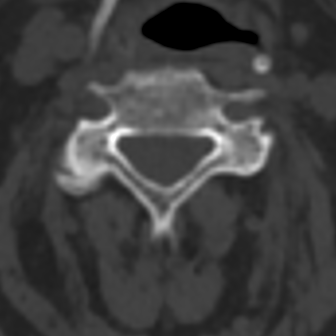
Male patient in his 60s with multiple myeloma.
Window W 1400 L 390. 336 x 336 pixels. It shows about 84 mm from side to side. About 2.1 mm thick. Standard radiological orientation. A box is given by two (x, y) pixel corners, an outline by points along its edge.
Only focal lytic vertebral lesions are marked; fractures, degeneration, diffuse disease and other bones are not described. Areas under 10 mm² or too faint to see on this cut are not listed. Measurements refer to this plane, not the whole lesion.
Transverse CT image centered on the spine, conventional image; non-contrast, dual-layer spectral CT.
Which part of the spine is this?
The slice lies in the cervical spine.
The slice cuts parts of C3 and C4.
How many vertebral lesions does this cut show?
No lytic lesion was outlined on this cut.